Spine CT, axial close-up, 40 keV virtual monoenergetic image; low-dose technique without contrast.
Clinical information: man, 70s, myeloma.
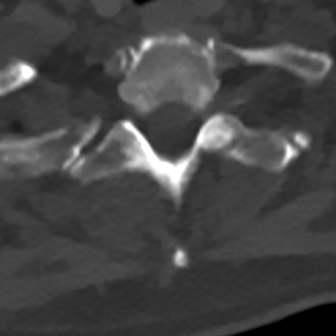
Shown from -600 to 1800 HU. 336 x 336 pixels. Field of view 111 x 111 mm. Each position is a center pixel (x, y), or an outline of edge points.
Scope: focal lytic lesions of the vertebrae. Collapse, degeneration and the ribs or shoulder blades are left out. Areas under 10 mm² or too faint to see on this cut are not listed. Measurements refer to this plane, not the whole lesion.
Region: thoracic spine.
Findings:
No focal lytic lesion is marked on this image.